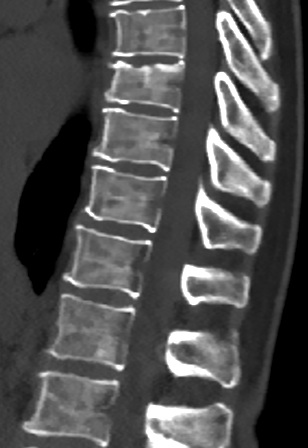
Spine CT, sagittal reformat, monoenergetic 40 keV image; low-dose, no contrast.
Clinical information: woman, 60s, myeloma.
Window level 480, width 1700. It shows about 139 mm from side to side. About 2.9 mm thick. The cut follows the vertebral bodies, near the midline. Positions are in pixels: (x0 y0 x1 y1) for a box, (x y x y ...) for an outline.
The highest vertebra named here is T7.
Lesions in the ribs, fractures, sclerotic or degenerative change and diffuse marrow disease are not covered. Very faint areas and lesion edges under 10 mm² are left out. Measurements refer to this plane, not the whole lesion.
Levels shown: T7 to L2.
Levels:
T7: (111 0 271 58)
T8: (111 6 279 110)
T9: (105 62 275 160)
T10: (94 108 269 205)
T11: (85 166 262 252)
T12: (63 225 249 307)
L1: (48 295 240 387)
L2: (22 372 232 447)
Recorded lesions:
| Finding | Size | Location |
|---|---|---|
| focal osteolytic lesion | 7 mm | (165 122 173 136) |
| focal osteolytic lesion | 8 mm | (92 198 102 213) |
| focal osteolytic lesion | 11 mm | (146 196 162 219) |